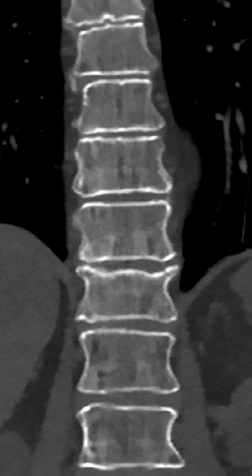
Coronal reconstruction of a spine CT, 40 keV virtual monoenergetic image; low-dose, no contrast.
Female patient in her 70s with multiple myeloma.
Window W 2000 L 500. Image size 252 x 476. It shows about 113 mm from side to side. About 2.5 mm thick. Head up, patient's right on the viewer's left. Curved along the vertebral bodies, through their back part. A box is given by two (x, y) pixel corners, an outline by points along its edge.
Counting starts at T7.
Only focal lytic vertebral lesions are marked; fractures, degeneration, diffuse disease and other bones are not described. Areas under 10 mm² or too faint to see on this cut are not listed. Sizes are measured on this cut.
The image shows T7 to L2.
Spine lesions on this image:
[{"label": "osteolytic lesion", "size": "4 x 3 mm", "location": "(81, 63)-(87, 71)"},
{"label": "osteolytic lesion", "size": "8 x 4 mm", "location": "(85, 152)-(93, 168)"},
{"label": "osteolytic lesion", "size": "11 x 4 mm", "location": "(91, 340)-(99, 364)"},
{"label": "osteolytic lesion", "size": "11 x 5 mm", "location": "(156, 344)-(166, 367)"},
{"label": "osteolytic lesion", "size": "4 x 3 mm", "location": "(169, 455)-(178, 462)"}]